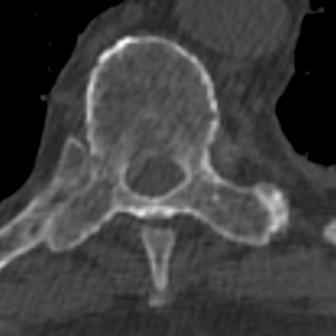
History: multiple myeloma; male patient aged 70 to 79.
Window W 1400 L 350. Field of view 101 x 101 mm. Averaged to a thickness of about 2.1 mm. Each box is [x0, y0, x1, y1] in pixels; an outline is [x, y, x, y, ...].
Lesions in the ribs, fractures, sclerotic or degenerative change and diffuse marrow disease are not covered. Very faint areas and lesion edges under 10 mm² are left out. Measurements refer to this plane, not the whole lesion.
Axial CT of the spine, zoomed in, conventional image; low-dose, no contrast.
Region: thoracic spine.
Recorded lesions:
- 14 x 9 mm osteolytic lesion, outline [109, 71, 112, 71, 115, 79, 123, 82, 127, 88, 140, 89, 145, 96, 144, 103, 107, 103, 103, 94, 110, 85, 107, 77]; mean about 40 HU.